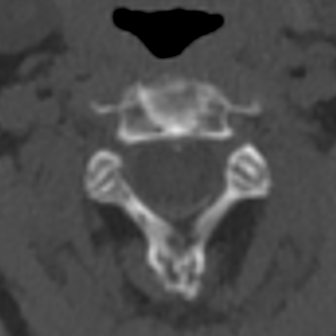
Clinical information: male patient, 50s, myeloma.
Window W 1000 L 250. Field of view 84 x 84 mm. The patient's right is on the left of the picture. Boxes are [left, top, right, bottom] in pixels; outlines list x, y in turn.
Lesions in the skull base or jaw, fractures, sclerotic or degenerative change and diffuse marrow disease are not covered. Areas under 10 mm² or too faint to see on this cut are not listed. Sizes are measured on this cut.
Spine CT, axial close-up, monoenergetic 120 keV image; low-dose technique without contrast.
The slice lies in the cervical spine.
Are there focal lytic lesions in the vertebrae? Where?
Lytic lesion, 6 mm, at [208, 105, 222, 127].
Summary: one lytic lesion.